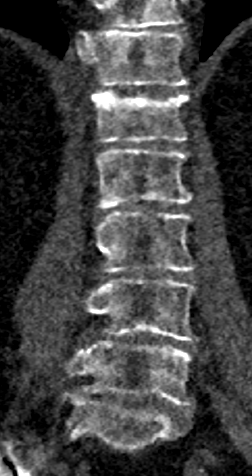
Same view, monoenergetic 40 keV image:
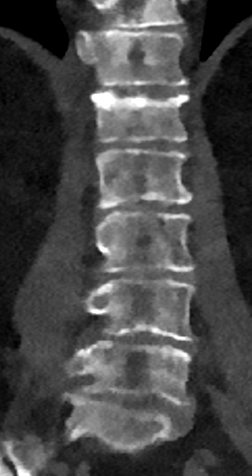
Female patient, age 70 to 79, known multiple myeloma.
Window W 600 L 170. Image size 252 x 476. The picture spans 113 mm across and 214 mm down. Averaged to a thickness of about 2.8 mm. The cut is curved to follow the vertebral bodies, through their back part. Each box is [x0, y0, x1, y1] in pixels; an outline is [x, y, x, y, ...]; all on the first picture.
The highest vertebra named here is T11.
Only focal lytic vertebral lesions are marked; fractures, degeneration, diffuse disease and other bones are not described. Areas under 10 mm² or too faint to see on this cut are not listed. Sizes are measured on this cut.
Top picture: spine CT, coronal reformat, conventional reconstruction; non-contrast, dual-layer spectral CT.
The image shows T11 to L5.
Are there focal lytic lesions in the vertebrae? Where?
- Osteolytic lesion, 17 x 10 mm, at [125, 352, 147, 388].